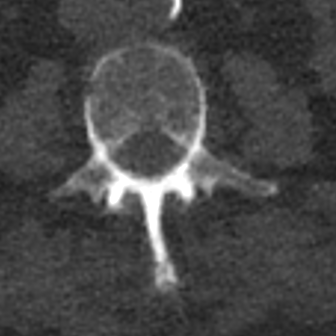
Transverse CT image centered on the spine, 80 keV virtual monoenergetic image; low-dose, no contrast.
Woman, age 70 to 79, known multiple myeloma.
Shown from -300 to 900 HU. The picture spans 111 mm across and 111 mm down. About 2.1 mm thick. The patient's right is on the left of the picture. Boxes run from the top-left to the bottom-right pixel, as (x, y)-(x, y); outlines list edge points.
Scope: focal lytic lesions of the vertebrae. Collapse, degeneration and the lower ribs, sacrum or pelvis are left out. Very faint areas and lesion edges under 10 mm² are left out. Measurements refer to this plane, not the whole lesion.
The slice lies in the lumbar spine.
The slice passes through L3.
The vertebra's cross-section is at (55, 43)-(276, 284).
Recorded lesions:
4 mm focal osteolytic lesion, at (87, 81)-(97, 92). Focal osteolytic lesion, 11 mm, at (123, 48)-(154, 71). Focal osteolytic lesion, 7 mm, at (167, 108)-(184, 126).
Summary: three focal osteolytic lesions. Largest: 11 mm.